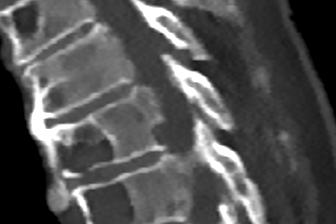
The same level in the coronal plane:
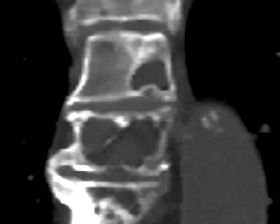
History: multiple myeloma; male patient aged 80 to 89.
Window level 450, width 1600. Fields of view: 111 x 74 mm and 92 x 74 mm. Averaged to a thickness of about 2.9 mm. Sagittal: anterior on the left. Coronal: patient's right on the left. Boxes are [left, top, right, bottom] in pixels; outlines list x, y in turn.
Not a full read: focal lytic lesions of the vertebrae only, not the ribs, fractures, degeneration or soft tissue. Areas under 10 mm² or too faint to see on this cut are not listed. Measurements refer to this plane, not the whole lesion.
Spine CT, one level in sagittal and coronal reformats, monoenergetic 40 keV image; low-dose technique without contrast.
The pictures show the thoracic spine.
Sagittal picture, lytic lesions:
Focal lytic lesion, 12 x 9 mm, at [12, 2, 38, 37].
Focal lytic lesion, 6 x 5 mm, at [48, 88, 62, 106].
Focal lytic lesion, 18 x 14 mm, at [60, 124, 112, 172].
Focal lytic lesion, 7 x 4 mm, at [152, 124, 165, 143].
Focal lytic lesion, partly visible, at [84, 182, 133, 223].
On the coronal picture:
Focal lytic lesion, 13 x 10 mm, at [131, 60, 167, 90].
Focal lytic lesion, 29 x 17 mm, outline [147, 117, 155, 126, 160, 122, 164, 126, 155, 154, 146, 155, 138, 167, 94, 164, 85, 156, 85, 147, 79, 136, 82, 125, 88, 120, 110, 120, 121, 129, 133, 120].
Focal lytic lesion, 16 x 7 mm, at [93, 187, 137, 211].
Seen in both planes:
Sagittal [48, 88, 62, 106] matches coronal [131, 60, 167, 90]; AP 5 mm, transverse 12 mm, craniocaudal 10 mm.
Sagittal [60, 124, 112, 172] matches coronal [79, 117, 164, 167]; AP 17 mm, transverse 28 mm, craniocaudal 17 mm.